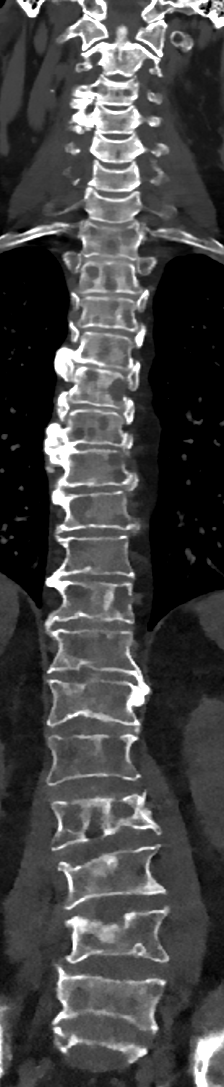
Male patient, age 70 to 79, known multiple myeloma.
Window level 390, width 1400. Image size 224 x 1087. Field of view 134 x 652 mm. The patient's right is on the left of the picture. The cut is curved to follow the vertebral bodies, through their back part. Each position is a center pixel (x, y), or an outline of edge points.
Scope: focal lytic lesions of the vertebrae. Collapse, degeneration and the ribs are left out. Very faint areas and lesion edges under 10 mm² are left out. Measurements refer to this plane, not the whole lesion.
Coronal CT reformat of the spine, monoenergetic 40 keV image; low-dose, no contrast.
The image shows C1 to L5.
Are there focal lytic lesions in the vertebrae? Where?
- Focal osteolytic lesion, 9 by 6 mm, at center (99, 89).
- Focal osteolytic lesion, 5 by 3 mm, at center (126, 92).
- Focal osteolytic lesion, 13 by 9 mm, at center (109, 212).
- Focal osteolytic lesion, 13 by 8 mm, at center (92, 277).
- Focal osteolytic lesion, 8 by 6 mm, at center (109, 283).
- Focal osteolytic lesion, 6 by 5 mm, at center (112, 305).
- Focal osteolytic lesion, 12 by 5 mm, at center (127, 318).
- Focal osteolytic lesion, 14 by 6 mm, at center (104, 348).
- Focal osteolytic lesion, 8 by 7 mm, at center (90, 377).
- Focal osteolytic lesion, 14 by 9 mm, at center (116, 389).
- Focal osteolytic lesion, 7 by 6 mm, at center (78, 433).
- Focal osteolytic lesion, 6 by 4 mm, at center (91, 431).
- Focal osteolytic lesion, 8 by 5 mm, at center (103, 423).
- Focal osteolytic lesion, 5 by 4 mm, at center (117, 440).
- Focal osteolytic lesion, 8 by 6 mm, at center (78, 460).
- Focal osteolytic lesion, 9 by 8 mm, seen as 2 separate areas, of which the first was measured, center (114, 459) and center (119, 475).
- Focal osteolytic lesion, 18 by 13 mm, at center (80, 509).
- Focal osteolytic lesion, 10 by 6 mm, at center (120, 521).
- Focal osteolytic lesion, 11 by 10 mm, at center (76, 548).
- Focal osteolytic lesion, 13 by 8 mm, at center (75, 591).
- Focal osteolytic lesion, 16 by 11 mm, at center (119, 599).
- Focal osteolytic lesion, 9 by 5 mm, at center (119, 699).
- Focal osteolytic lesion, 12 by 8 mm, at center (66, 753).
- Focal osteolytic lesion, 21 by 12 mm, outline (113, 738) (122, 741) (124, 744) (122, 747) (123, 753) (121, 761) (119, 763) (119, 768) (117, 770) (114, 766) (116, 760) (107, 754) (107, 749) (102, 743) (103, 739).
- Focal osteolytic lesion, 16 by 12 mm, seen as 2 separate areas, of which the first was measured, center (72, 817) and center (62, 839).
- Focal osteolytic lesion, 16 by 10 mm, seen as 2 separate areas, of which the first was measured, center (93, 827) and center (123, 810).
- Focal osteolytic lesion, 23 by 15 mm, at center (131, 863).
- Focal osteolytic lesion, 10 by 6 mm, at center (88, 939).
- Focal osteolytic lesion, 24 by 14 mm, seen as 2 separate areas, of which the first was measured, outline (151, 914) (155, 915) (152, 918) (153, 929) (150, 933) (151, 938) (146, 945) (139, 941) (135, 942) (132, 939) (123, 938) (127, 935) (130, 928) (136, 927) (136, 921) (140, 917) (145, 917) and center (155, 947).
- Focal osteolytic lesion, 14 by 11 mm, at center (79, 998).
- Focal osteolytic lesion, 7 by 6 mm, at center (132, 1002).
- Focal osteolytic lesion, 8 by 6 mm, at center (154, 990).